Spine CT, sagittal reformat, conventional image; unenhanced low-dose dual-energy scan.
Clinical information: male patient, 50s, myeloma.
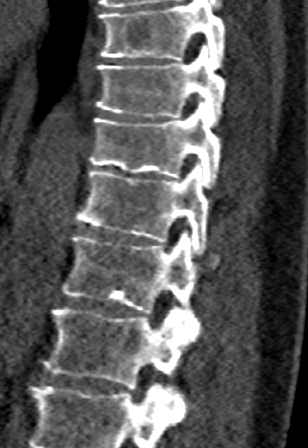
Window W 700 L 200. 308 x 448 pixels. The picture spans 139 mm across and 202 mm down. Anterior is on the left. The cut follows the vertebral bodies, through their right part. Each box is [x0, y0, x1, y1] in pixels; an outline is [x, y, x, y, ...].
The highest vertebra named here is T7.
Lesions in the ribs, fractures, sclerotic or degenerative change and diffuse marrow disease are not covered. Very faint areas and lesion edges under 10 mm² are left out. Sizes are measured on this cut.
The image shows T7 to L2.
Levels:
T7: [100, 0, 220, 7]; T8: [100, 0, 224, 68]; T9: [97, 46, 224, 125]; T10: [91, 102, 220, 187]; T11: [78, 165, 207, 254]; T12: [63, 232, 218, 341]; L1: [43, 308, 186, 421]; L2: [30, 384, 172, 447]
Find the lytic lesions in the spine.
[{"label": "lytic lesion", "size": "14 x 11 mm", "location": "[128, 18, 151, 47]"},
{"label": "lytic lesion", "size": "6 x 4 mm", "location": "[171, 265, 181, 278]"}]